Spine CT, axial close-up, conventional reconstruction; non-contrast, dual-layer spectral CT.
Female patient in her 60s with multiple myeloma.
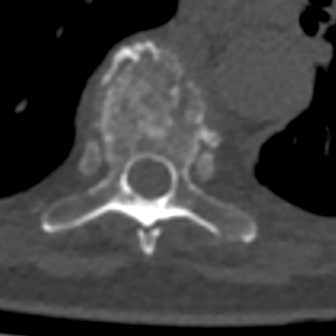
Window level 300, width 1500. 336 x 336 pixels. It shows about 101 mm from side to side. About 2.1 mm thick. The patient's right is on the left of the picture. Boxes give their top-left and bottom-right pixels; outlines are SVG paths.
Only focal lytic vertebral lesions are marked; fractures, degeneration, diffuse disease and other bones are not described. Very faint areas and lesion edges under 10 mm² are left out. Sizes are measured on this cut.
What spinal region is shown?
Region: thoracic spine.
The slice cuts parts of T7 and T8.
The vertebra's cross-section is at x1=41 y1=43 x2=254 y2=242.
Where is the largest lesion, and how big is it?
Osteolytic lesion, 16 by 7 mm, outline M167 70L176 78L183 79L190 93V102L184 108L182 119L172 118V109L181 99V89L176 84L166 86Z; about 60 HU inside.
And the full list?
- Osteolytic lesion, 6 by 4 mm, at x1=114 y1=139 x2=129 y2=157.
- Osteolytic lesion, 16 by 7 mm, outline M167 70L176 78L183 79L190 93V102L184 108L182 119L172 118V109L181 99V89L176 84L166 86Z; about 60 HU inside.